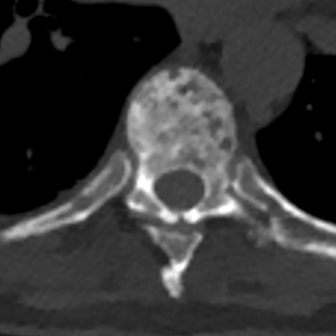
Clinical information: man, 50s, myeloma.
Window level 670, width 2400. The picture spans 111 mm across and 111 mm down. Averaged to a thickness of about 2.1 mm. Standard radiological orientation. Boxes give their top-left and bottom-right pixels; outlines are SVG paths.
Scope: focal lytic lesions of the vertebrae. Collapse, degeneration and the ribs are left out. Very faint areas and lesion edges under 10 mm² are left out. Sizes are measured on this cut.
Axial CT of the spine, zoomed in, 40 keV virtual monoenergetic image; non-contrast, dual-layer spectral CT.
Region: thoracic spine.
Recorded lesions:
Focal osteolytic lesion, 5 by 4 mm, in 2 parts (size of the first), x1=208 y1=120 x2=221 y2=133 and x1=220 y1=138 x2=230 y2=148.
Summary: one focal osteolytic lesion.